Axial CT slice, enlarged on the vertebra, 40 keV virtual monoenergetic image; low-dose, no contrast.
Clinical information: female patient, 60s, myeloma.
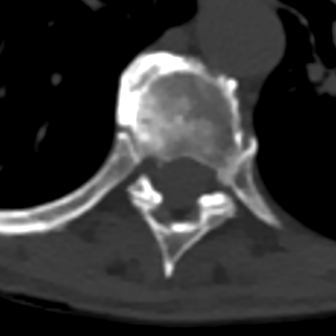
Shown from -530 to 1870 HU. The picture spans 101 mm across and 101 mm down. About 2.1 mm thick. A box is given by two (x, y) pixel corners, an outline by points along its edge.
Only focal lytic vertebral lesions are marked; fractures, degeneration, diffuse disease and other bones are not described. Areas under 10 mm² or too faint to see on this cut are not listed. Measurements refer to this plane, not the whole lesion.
Thoracic spine.
The vertebra's cross-section is at (119, 51)-(240, 275).
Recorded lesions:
No focal lytic lesion is marked on this image.